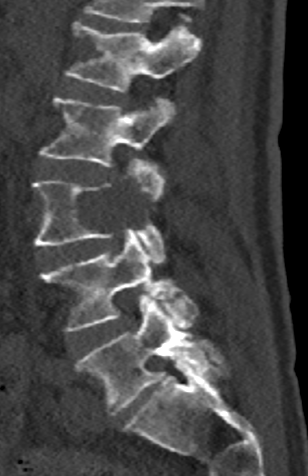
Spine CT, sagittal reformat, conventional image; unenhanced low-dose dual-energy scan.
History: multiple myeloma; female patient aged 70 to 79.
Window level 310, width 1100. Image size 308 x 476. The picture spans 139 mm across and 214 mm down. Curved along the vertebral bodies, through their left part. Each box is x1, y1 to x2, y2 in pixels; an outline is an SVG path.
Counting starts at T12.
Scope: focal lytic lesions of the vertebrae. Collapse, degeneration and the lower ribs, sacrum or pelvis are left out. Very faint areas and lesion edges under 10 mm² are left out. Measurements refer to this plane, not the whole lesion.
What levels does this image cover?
The image shows T12 to L5.
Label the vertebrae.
T12: x1=83 y1=0 x2=204 y2=21
L1: x1=64 y1=23 x2=200 y2=92
L2: x1=40 y1=97 x2=173 y2=199
L3: x1=33 y1=158 x2=165 y2=263
L4: x1=40 y1=229 x2=197 y2=330
L5: x1=75 y1=296 x2=228 y2=409
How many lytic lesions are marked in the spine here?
Two focal osteolytic lesions.
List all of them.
Focal osteolytic lesion, 7 x 4 mm, at x1=80 y1=36 x2=93 y2=48.
Focal osteolytic lesion, 11 x 6 mm, at x1=77 y1=191 x2=92 y2=211.